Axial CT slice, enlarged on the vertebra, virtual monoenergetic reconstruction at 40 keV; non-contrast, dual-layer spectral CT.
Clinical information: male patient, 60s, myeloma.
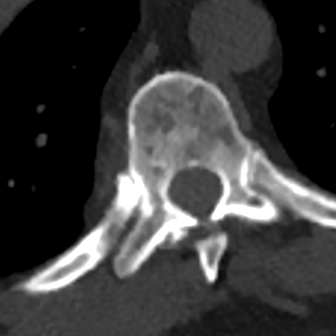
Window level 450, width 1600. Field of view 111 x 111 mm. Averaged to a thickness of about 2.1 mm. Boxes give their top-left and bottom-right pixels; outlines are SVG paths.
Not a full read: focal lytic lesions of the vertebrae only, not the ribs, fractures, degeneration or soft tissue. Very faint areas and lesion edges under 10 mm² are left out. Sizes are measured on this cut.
Thoracic spine.
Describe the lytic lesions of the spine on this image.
| Label | Size on this cut | Position |
|---|---|---|
| focal osteolytic lesion | 6 x 5 mm | x1=156 y1=113 x2=172 y2=131 |
| focal osteolytic lesion | 7 x 4 mm | x1=215 y1=128 x2=231 y2=144 |